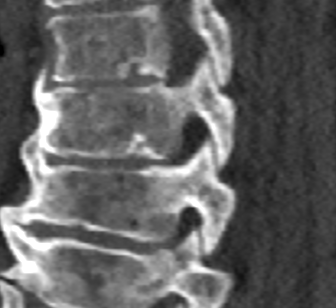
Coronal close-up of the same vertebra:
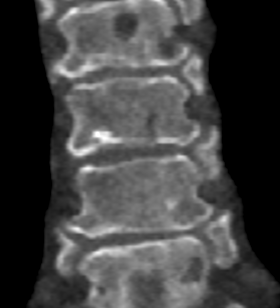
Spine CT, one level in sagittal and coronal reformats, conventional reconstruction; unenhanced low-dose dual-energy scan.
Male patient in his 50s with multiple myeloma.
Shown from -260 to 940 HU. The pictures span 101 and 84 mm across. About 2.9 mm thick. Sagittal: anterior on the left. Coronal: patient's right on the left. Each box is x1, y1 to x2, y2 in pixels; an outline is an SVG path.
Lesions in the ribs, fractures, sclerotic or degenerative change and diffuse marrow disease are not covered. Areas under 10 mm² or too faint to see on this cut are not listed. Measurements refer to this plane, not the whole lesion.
Thoracic spine.
Centered on T7. Also in view: T6, T8, T9 and T10.
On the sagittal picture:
- 8 mm focal osteolytic lesion, at x1=124 y1=102 x2=145 y2=120.
- 7 mm focal osteolytic lesion, at x1=83 y1=273 x2=102 y2=296.
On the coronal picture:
- 6 mm focal osteolytic lesion, at x1=115 y1=17 x2=134 y2=34.
- 6 mm focal osteolytic lesion, at x1=161 y1=39 x2=173 y2=56.
- 7 mm focal osteolytic lesion, at x1=89 y1=105 x2=110 y2=120.
- 6 mm focal osteolytic lesion, at x1=190 y1=263 x2=202 y2=280.
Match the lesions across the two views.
The lesion at x1=124 y1=102 x2=145 y2=120 (sagittal) is the one at x1=89 y1=105 x2=110 y2=120 (coronal): 6 mm front to back, 6 mm side to side, 6 mm tall.